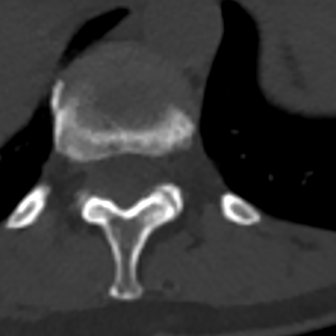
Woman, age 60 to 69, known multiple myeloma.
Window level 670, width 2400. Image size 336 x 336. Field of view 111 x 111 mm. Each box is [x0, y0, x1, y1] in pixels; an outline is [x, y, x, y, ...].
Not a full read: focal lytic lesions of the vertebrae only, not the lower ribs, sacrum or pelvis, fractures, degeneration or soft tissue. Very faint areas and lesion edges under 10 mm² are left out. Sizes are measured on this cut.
Axial CT slice, enlarged on the vertebra, 40 keV virtual monoenergetic image; low-dose, no contrast.
Region: thoracic spine.
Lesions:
No lytic lesion is recorded on this cut.